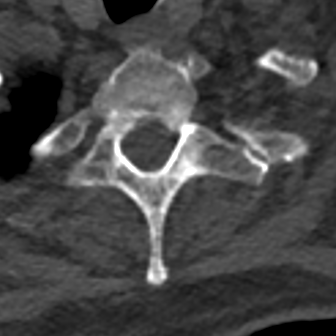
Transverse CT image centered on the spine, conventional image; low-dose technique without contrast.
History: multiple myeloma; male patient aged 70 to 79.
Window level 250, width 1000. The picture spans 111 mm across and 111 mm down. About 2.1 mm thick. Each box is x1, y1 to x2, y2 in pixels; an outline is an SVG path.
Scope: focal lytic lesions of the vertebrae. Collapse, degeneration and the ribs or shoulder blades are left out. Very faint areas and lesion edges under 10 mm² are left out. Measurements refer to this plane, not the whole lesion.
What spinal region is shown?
Region: thoracic spine.
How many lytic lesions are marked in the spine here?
No lytic lesion was outlined on this cut.